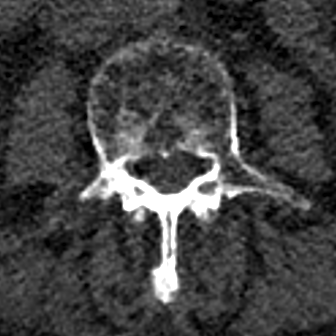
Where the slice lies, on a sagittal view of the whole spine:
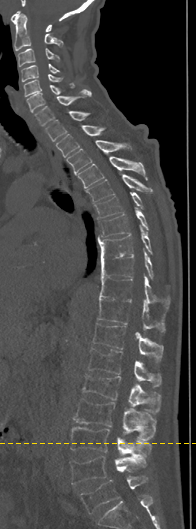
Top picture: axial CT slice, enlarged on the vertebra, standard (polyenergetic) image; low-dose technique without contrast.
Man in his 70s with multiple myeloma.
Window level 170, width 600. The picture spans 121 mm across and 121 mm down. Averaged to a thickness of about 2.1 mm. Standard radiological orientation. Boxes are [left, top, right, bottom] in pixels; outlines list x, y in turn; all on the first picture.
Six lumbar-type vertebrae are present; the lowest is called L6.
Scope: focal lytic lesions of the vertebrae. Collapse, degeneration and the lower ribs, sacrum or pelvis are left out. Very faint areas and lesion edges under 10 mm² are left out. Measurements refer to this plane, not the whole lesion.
Level: L4.
Vertebra: [79, 39, 309, 301].
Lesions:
Focal lytic lesion, 43 x 21 mm, seen as 3 separate areas, of which the first was measured, outline [153, 45, 157, 46, 159, 55, 181, 48, 180, 54, 187, 55, 184, 78, 172, 76, 170, 72, 161, 74, 158, 77, 161, 87, 154, 95, 155, 102, 150, 97, 151, 85, 147, 79, 134, 87, 123, 77, 119, 81, 119, 91, 114, 94, 119, 108, 114, 116, 111, 140, 107, 141, 96, 125, 103, 111, 98, 104, 96, 86, 115, 88, 117, 84, 109, 78, 107, 67, 142, 58], outline [194, 75, 219, 86, 214, 95, 214, 113, 216, 115, 221, 113, 225, 118, 224, 121, 217, 115, 212, 120, 202, 122, 199, 116, 199, 105, 202, 102, 188, 97, 188, 89] and [144, 110, 181, 149].